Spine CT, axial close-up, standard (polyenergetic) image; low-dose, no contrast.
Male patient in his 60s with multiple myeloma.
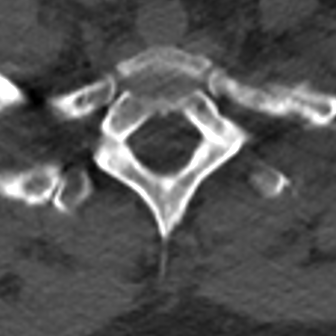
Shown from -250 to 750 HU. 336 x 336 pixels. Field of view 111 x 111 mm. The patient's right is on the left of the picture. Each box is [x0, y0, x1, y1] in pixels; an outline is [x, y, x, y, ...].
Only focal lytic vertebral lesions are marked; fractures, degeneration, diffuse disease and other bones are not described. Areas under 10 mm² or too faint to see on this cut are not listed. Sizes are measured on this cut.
Region: cervical and thoracic spine.
Levels in the slice: C7, T1 and T2.
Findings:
No lytic lesion is recorded on this cut.